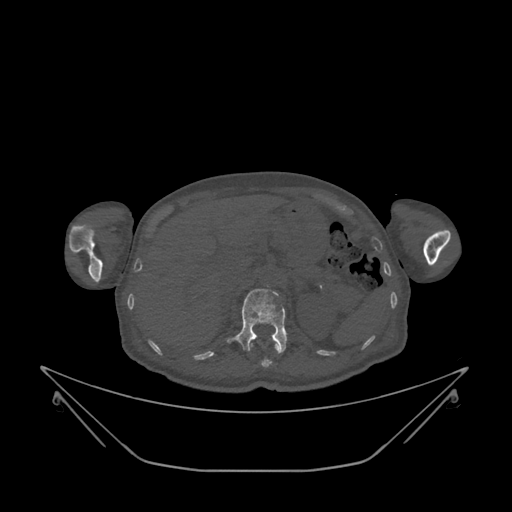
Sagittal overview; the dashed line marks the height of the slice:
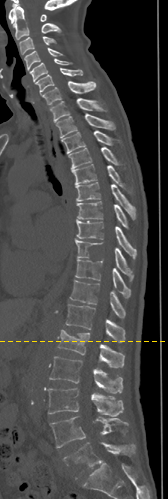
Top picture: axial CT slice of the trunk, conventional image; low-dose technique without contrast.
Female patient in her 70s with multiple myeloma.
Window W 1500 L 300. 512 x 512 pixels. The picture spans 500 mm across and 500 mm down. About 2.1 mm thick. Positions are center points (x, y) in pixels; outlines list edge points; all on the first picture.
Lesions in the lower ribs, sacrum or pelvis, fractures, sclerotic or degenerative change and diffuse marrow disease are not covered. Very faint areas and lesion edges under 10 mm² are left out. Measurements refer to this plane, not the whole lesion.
Levels in the slice: T12 and L1.
Lesions:
Focal lytic lesion, 7 mm, at center (255, 314). 22 mm focal lytic lesion, at center (274, 301).
In all, two focal lytic lesions on this image. The largest measures 22 mm.